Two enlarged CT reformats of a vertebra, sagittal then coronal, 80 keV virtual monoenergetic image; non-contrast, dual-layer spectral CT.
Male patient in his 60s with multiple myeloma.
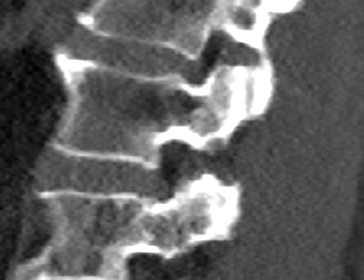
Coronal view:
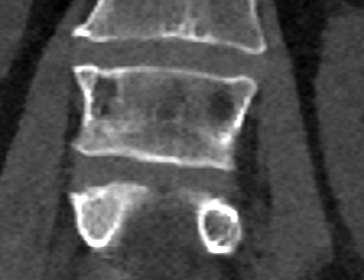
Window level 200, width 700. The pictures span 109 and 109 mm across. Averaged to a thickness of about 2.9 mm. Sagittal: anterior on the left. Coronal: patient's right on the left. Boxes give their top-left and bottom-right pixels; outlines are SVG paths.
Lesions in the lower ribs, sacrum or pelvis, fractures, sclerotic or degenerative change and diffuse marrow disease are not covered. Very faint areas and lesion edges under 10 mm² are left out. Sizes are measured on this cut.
The pictures show the lumbar spine.
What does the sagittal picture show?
| Label | Size on this cut | Position |
|---|---|---|
| osteolytic lesion | 9 mm | in 2 parts (size of the first), x1=141 y1=92 x2=171 y2=119 and x1=177 y1=98 x2=193 y2=109 |
| osteolytic lesion | 7 mm | x1=84 y1=252 x2=102 y2=273 |
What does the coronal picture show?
| Label | Size on this cut | Position |
|---|---|---|
| osteolytic lesion | 6 mm | x1=98 y1=79 x2=113 y2=93 |
| osteolytic lesion | 9 mm | x1=211 y1=92 x2=233 y2=119 |